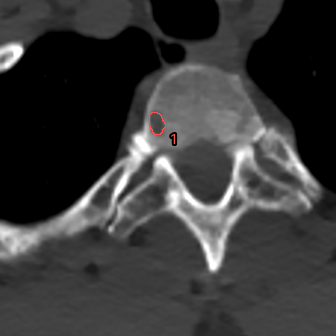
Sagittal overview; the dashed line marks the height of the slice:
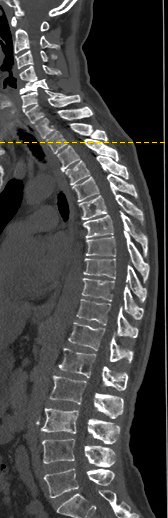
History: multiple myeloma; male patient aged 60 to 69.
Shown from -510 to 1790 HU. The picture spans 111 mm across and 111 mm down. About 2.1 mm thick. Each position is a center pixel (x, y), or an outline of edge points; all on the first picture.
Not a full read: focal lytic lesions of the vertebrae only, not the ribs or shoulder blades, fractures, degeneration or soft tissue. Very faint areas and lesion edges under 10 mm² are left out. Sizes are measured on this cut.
First image: spine CT, axial close-up, virtual monoenergetic reconstruction at 40 keV; low-dose technique without contrast.
Levels in the slice: T2 and T3.
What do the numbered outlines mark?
1. 7 mm focal osteolytic lesion, at center (157, 123).